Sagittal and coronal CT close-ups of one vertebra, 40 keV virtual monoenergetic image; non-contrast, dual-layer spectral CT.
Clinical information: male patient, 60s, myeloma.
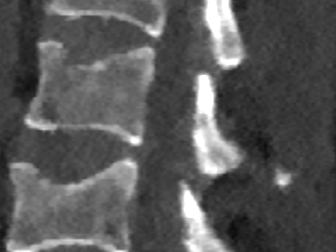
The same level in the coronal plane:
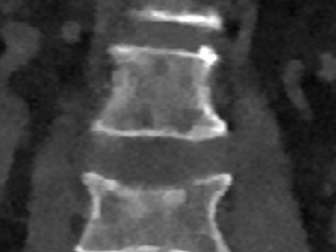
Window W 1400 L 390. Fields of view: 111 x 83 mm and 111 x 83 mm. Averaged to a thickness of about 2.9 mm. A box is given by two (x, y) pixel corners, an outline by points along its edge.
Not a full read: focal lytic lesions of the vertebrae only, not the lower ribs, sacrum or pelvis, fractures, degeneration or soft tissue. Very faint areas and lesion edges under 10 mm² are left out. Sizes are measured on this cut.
Lumbar spine.
Centered on L2. Also in view: L1 and L3.
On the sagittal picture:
[{"label": "focal lytic lesion", "size": "partly shown", "location": "outline (133, 0) (149, 0) (153, 7) (151, 11) (157, 16) (156, 19) (152, 22) (136, 19) (134, 17) (136, 8) (131, 4)"},
{"label": "focal lytic lesion", "size": "0.8 x 0.6 cm", "location": "(41, 102)-(59, 122)"},
{"label": "focal lytic lesion", "size": "0.6 x 0.4 cm", "location": "(104, 222)-(115, 236)"}]
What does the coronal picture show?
[{"label": "focal lytic lesion", "size": "0.8 x 0.6 cm", "location": "outline (140, 109) (149, 109) (153, 120) (151, 128) (142, 128) (131, 115)"},
{"label": "focal lytic lesion", "size": "1.0 x 0.6 cm", "location": "(169, 112)-(198, 133)"},
{"label": "focal lytic lesion", "size": "0.7 x 0.3 cm", "location": "(176, 213)-(198, 223)"}]
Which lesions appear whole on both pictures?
The lesion at (41, 102)-(59, 122) (sagittal) is the one at (131, 109)-(153, 128) (coronal): 6 mm front to back, 7 mm side to side, 7 mm tall.